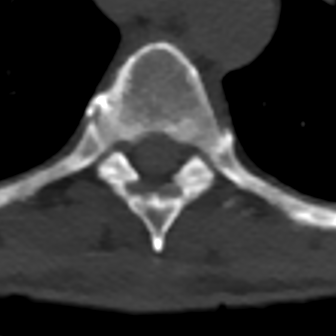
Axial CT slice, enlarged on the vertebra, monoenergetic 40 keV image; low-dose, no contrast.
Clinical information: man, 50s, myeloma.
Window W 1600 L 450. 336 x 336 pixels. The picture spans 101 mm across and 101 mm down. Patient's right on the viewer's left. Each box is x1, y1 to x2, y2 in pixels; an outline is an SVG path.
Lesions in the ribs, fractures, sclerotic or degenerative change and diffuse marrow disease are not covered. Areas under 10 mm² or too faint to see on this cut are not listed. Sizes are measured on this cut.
The slice lies in the thoracic spine.
Levels in the slice: T5 and T6.
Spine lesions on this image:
No lytic lesion was outlined on this cut.